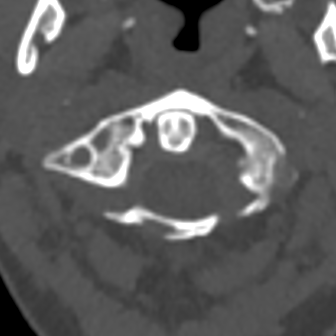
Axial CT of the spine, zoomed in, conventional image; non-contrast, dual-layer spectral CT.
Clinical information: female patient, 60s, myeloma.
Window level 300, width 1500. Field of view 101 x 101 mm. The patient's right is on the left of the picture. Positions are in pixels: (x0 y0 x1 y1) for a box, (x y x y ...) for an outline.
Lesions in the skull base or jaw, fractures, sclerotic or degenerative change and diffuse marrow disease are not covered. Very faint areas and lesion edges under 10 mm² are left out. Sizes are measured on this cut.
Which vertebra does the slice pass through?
Levels in the slice: C1 and C2.
Vertebra: (43 89 296 238).
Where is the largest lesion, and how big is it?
No focal lytic lesion is marked on this image.